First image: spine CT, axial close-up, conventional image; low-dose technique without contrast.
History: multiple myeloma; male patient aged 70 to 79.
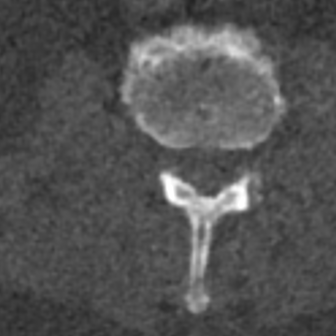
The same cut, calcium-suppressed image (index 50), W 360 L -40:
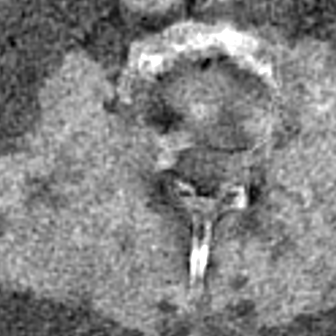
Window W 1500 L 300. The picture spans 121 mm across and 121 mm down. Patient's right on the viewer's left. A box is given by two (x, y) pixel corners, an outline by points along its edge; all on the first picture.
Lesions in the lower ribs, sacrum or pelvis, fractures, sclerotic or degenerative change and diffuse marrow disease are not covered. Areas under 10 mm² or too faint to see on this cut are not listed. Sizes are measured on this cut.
The slice lies in the lumbar spine.
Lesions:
No lytic lesion is recorded on this cut.